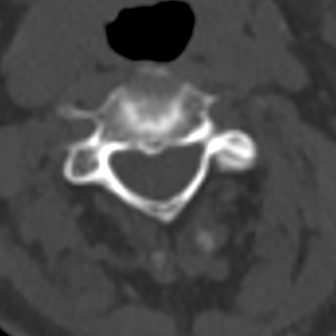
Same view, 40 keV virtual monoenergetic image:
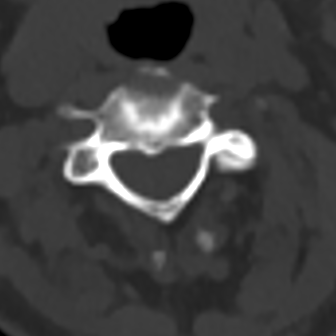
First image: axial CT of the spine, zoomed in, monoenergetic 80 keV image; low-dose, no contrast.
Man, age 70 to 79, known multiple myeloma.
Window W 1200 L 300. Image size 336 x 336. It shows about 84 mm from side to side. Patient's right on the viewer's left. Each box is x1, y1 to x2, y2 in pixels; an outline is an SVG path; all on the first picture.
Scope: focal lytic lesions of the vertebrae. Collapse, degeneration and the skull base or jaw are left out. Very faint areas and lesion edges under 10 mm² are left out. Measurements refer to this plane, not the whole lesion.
Cervical spine.
The slice cuts parts of C2 and C3.
Spine lesions on this image:
No focal lytic lesion is marked on this image.